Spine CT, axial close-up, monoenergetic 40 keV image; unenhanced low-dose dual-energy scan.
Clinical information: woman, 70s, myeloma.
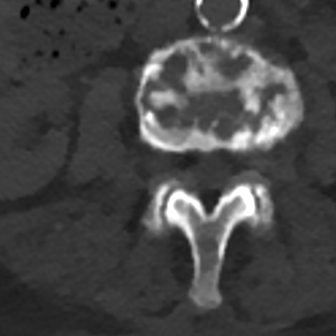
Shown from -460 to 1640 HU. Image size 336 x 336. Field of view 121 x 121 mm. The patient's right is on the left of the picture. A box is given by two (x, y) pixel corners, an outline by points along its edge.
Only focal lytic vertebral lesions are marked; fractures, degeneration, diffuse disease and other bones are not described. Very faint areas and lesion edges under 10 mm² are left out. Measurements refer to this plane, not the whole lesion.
Lumbar spine.
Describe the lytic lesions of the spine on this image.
Lytic lesion, 21 by 17 mm, seen as 4 separate areas, of which the first was measured, (189, 91)-(245, 139), outline (172, 56) (185, 57) (185, 71) (180, 76) (180, 80) (159, 80) (160, 90) (152, 90) (146, 94) (146, 84) (149, 81) (159, 80) (159, 74) (165, 69) (165, 62), (219, 54)-(250, 77) and (158, 105)-(181, 127).
Lytic lesion, 14 by 6 mm, at (198, 234)-(215, 271).